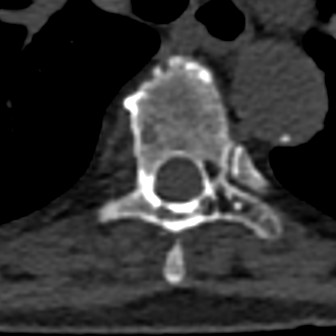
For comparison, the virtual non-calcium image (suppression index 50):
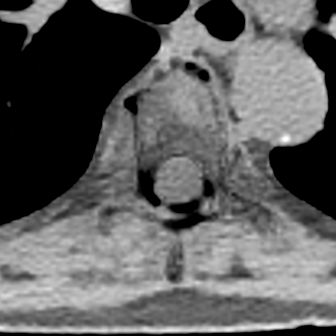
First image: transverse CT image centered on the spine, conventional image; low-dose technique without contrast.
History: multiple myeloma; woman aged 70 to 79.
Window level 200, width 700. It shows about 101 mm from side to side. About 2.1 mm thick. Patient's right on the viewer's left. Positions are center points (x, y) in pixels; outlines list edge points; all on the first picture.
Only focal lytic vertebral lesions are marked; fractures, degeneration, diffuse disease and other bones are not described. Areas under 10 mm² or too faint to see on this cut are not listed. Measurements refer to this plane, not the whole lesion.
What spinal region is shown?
The slice lies in the thoracic spine.
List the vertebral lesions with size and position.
Osteolytic lesion, 6 x 5 mm, at center (148, 134).
Osteolytic lesion, 5 x 4 mm, at center (211, 168).
Osteolytic lesion, 7 x 5 mm, at center (219, 202).